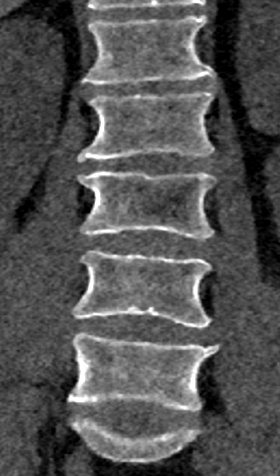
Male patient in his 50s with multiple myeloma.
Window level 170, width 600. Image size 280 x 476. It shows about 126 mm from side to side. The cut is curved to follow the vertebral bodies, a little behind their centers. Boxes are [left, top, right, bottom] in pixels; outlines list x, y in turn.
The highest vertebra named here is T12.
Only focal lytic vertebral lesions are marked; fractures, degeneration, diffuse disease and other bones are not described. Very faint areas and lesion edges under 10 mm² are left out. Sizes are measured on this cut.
Coronal reconstruction of a spine CT, conventional image; unenhanced low-dose dual-energy scan.
The image shows T12 to L5.
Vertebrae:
T12: [88, 0, 205, 9]
L1: [82, 17, 213, 84]
L2: [78, 92, 213, 160]
L3: [78, 172, 215, 238]
L4: [73, 251, 211, 326]
L5: [69, 334, 218, 410]
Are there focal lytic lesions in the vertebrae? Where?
Osteolytic lesion, 12 x 7 mm, at [171, 183, 192, 204].
Summary: one osteolytic lesion.